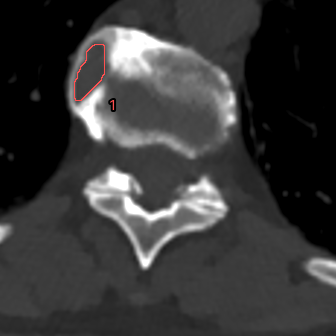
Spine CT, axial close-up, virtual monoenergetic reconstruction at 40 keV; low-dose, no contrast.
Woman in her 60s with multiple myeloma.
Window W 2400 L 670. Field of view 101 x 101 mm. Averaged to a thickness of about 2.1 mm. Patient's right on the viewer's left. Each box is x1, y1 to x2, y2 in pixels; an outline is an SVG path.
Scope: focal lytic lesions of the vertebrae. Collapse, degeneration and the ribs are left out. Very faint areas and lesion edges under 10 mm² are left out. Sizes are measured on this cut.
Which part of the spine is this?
Thoracic spine.
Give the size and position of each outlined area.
1. Focal lytic lesion, 1.8 x 0.7 cm, at x1=75 y1=45 x2=103 y2=99.